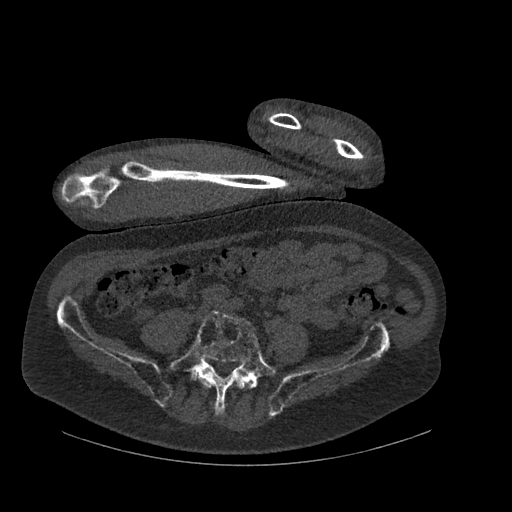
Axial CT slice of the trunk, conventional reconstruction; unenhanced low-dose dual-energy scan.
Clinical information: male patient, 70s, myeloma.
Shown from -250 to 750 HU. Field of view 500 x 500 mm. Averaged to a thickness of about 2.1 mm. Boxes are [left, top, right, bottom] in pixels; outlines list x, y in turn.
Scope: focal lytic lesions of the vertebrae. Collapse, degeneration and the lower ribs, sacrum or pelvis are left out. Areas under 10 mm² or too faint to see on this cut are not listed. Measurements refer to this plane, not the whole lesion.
Region: lumbar spine.
Spine lesions on this image:
18 mm focal osteolytic lesion, at [179, 357, 196, 367]; about -50 HU inside. 39 mm focal osteolytic lesion, outline [225, 320, 227, 320, 228, 323, 236, 325, 234, 328, 237, 330, 235, 339, 228, 339, 223, 335, 223, 331, 219, 329, 216, 332, 216, 339, 212, 340, 209, 344, 203, 345, 201, 343, 201, 334, 203, 327, 206, 325, 207, 321, 214, 322, 215, 326, 217, 328, 220, 328, 221, 324]; about -60 HU inside. Focal osteolytic lesion, 6 mm, at [216, 354, 220, 358]. Focal osteolytic lesion, 9 mm, at [224, 350, 229, 358]. 16 mm focal osteolytic lesion, at [238, 334, 253, 347]; about -40 HU inside.
In all, five focal osteolytic lesions on this image. Largest: 39 mm.